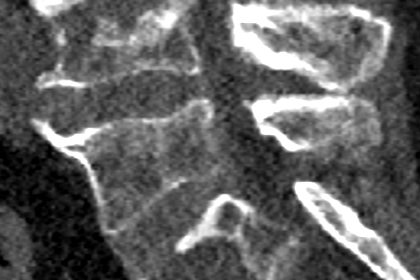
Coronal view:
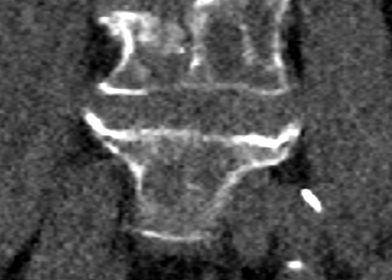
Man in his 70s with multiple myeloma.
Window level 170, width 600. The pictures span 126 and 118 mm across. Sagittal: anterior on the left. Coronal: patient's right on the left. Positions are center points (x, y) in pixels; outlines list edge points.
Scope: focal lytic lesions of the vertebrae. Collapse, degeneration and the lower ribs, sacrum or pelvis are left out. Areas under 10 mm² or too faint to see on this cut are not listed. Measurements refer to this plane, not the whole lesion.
Sagittal and coronal CT close-ups of one vertebra, conventional image; unenhanced low-dose dual-energy scan.
Lumbar spine.
The pictures are centered on L5. Also in view: L4.
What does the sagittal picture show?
- 2.0 x 1.2 cm osteolytic lesion, at center (77, 33).
- 0.8 x 0.6 cm osteolytic lesion, in 2 parts (size of the first), center (102, 59) and center (126, 22).
- 0.9 x 0.6 cm osteolytic lesion, at center (175, 44).
- 0.5 x 0.3 cm osteolytic lesion, at center (358, 38).
- 2.2 x 1.0 cm osteolytic lesion, at center (126, 172).
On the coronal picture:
- 1.5 x 1.0 cm osteolytic lesion, at center (160, 67).
- 1.9 x 1.0 cm osteolytic lesion, in 2 parts (size of the first), center (224, 49) and center (257, 29).
- 1.3 x 1.1 cm osteolytic lesion, at center (164, 179).
- 0.6 x 0.4 cm osteolytic lesion, at center (203, 175).
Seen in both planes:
Sagittal center (126, 172) matches coronal center (164, 179); AP 21 mm, transverse 12 mm, craniocaudal 11 mm.